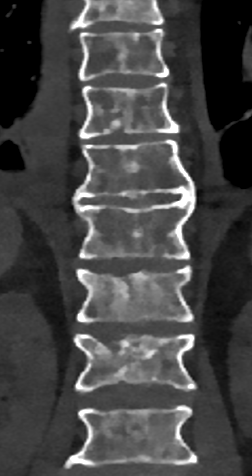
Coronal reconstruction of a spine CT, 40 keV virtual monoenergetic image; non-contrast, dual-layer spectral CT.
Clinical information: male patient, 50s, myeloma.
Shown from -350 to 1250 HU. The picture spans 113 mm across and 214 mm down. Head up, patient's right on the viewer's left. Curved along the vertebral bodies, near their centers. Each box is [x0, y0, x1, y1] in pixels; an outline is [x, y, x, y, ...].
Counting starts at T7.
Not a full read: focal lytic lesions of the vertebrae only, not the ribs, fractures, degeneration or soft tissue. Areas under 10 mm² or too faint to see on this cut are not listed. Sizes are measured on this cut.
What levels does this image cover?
Levels shown: T7 to L2.
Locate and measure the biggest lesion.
Osteolytic lesion, 30 x 20 mm, seen as 2 separate areas, of which the first was measured, outline [163, 145, 170, 146, 171, 153, 167, 163, 174, 174, 185, 180, 184, 184, 161, 188, 155, 186, 153, 182, 149, 182, 148, 187, 138, 188, 121, 183, 121, 177, 131, 177, 133, 173, 148, 167, 141, 162, 142, 154, 147, 154, 150, 151, 148, 148, 155, 148, 161, 152, 165, 149] and outline [90, 149, 115, 149, 121, 156, 117, 166, 125, 170, 124, 173, 106, 173, 107, 182, 103, 191, 97, 190, 97, 187, 101, 184, 99, 175, 104, 173, 106, 169, 98, 167, 93, 160, 93, 154, 96, 154, 97, 152, 89, 150].
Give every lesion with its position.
Osteolytic lesion, 6 x 4 mm, at [87, 9, 98, 18].
Osteolytic lesion, 5 x 3 mm, at [106, 5, 117, 12].
Osteolytic lesion, 21 x 15 mm, seen as 2 separate areas, of which the first was measured, outline [85, 37, 102, 37, 104, 41, 112, 43, 113, 47, 117, 50, 117, 63, 119, 67, 106, 68, 99, 72, 87, 73, 86, 65, 91, 46, 85, 40] and outline [142, 36, 147, 36, 155, 46, 151, 51, 152, 57, 148, 61, 138, 61, 136, 65, 130, 68, 127, 64, 127, 56, 135, 54, 136, 52, 131, 50, 129, 45, 138, 45].
Osteolytic lesion, 22 x 15 mm, seen as 2 separate areas, of which the first was measured, outline [160, 88, 162, 88, 163, 95, 158, 105, 159, 110, 157, 113, 164, 123, 161, 126, 156, 125, 156, 114, 151, 115, 151, 107, 146, 104, 141, 106, 146, 124, 138, 121, 133, 127, 133, 103, 135, 100, 139, 96, 150, 97] and outline [100, 90, 104, 90, 111, 98, 113, 106, 109, 109, 109, 112, 112, 114, 121, 113, 121, 116, 114, 117, 107, 125, 100, 130, 96, 130, 91, 128, 91, 121, 95, 117, 104, 117, 105, 110, 96, 101, 91, 101, 89, 94].
Osteolytic lesion, 30 x 20 mm, seen as 2 separate areas, of which the first was measured, outline [163, 145, 170, 146, 171, 153, 167, 163, 174, 174, 185, 180, 184, 184, 161, 188, 155, 186, 153, 182, 149, 182, 148, 187, 138, 188, 121, 183, 121, 177, 131, 177, 133, 173, 148, 167, 141, 162, 142, 154, 147, 154, 150, 151, 148, 148, 155, 148, 161, 152, 165, 149] and outline [90, 149, 115, 149, 121, 156, 117, 166, 125, 170, 124, 173, 106, 173, 107, 182, 103, 191, 97, 190, 97, 187, 101, 184, 99, 175, 104, 173, 106, 169, 98, 167, 93, 160, 93, 154, 96, 154, 97, 152, 89, 150].
Osteolytic lesion, 24 x 16 mm, seen as 2 separate areas, of which the first was measured, outline [102, 209, 122, 211, 131, 214, 135, 218, 140, 213, 145, 214, 144, 223, 136, 228, 126, 230, 130, 237, 129, 246, 125, 245, 126, 241, 120, 236, 115, 236, 110, 244, 101, 239, 102, 234, 95, 227, 93, 221, 96, 218, 95, 214] and outline [171, 208, 185, 210, 185, 213, 177, 221, 172, 223, 172, 227, 166, 235, 176, 248, 174, 253, 169, 253, 169, 250, 165, 245, 162, 243, 155, 244, 152, 236, 146, 236, 144, 234, 144, 229, 155, 229, 166, 222, 162, 218, 166, 215, 161, 213, 159, 209].
Osteolytic lesion, 7 x 5 mm, at [86, 302, 96, 317].
Osteolytic lesion, 12 x 10 mm, at [156, 275, 182, 296].
Osteolytic lesion, 14 x 7 mm, at [84, 365, 113, 383].
Osteolytic lesion, 8 x 6 mm, at [161, 359, 176, 372].
Osteolytic lesion, 18 x 11 mm, seen as 3 separate areas, of which the first was measured, outline [99, 435, 104, 435, 109, 439, 113, 439, 112, 442, 106, 442, 106, 446, 125, 447, 116, 447, 113, 450, 108, 451, 105, 454, 104, 459, 96, 459, 88, 454, 87, 451, 93, 451, 95, 446, 94, 439], [113, 424, 140, 436] and [88, 414, 100, 426].